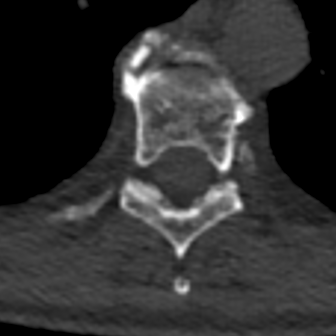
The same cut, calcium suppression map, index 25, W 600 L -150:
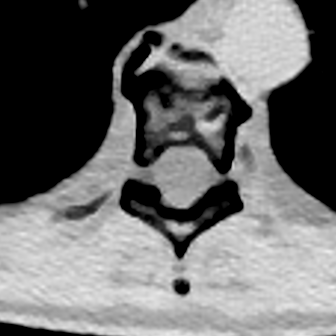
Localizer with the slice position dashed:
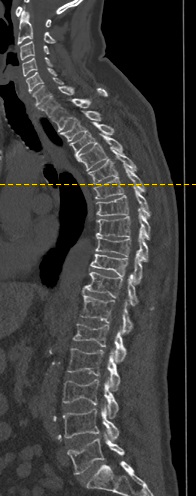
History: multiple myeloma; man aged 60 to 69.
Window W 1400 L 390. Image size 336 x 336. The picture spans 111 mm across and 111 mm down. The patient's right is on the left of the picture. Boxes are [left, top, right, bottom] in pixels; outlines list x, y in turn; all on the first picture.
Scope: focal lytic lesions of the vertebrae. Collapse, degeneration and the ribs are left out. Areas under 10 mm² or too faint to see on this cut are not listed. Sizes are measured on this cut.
Top picture: transverse CT image centered on the spine, standard (polyenergetic) image; low-dose technique without contrast.
Levels in the slice: T5 and T6.
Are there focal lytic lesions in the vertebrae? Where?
7 by 5 mm focal lytic lesion, at [151, 111, 170, 128]. Focal lytic lesion, 11 by 9 mm, outline [220, 114, 226, 116, 221, 122, 221, 127, 214, 134, 221, 141, 221, 144, 217, 145, 208, 142, 196, 124, 200, 120, 210, 123].
Summary: two focal lytic lesions. Largest: 11 by 9 mm.